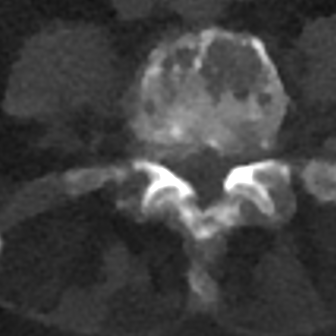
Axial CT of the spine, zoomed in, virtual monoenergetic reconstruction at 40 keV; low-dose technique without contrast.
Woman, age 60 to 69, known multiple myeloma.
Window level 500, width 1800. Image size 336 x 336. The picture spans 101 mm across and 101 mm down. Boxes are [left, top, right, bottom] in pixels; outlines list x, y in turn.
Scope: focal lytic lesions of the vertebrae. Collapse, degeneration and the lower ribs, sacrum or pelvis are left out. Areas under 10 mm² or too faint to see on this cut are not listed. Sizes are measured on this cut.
Region: lumbar spine.
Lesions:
| Finding | Size | Location |
|---|---|---|
| lytic lesion | 6 x 5 mm | in 2 parts (size of the first), [176, 49, 193, 67] and [162, 58, 172, 75] |
| lytic lesion | 4 x 4 mm | [258, 93, 270, 105] |